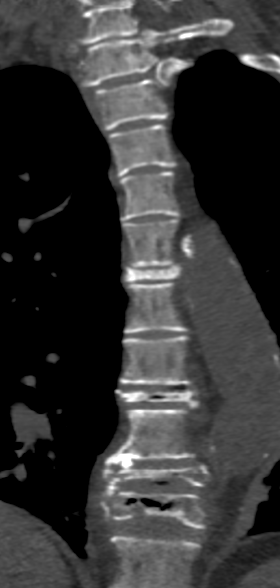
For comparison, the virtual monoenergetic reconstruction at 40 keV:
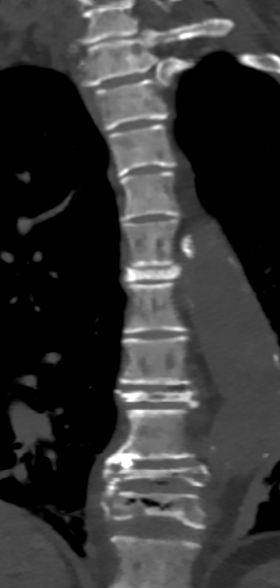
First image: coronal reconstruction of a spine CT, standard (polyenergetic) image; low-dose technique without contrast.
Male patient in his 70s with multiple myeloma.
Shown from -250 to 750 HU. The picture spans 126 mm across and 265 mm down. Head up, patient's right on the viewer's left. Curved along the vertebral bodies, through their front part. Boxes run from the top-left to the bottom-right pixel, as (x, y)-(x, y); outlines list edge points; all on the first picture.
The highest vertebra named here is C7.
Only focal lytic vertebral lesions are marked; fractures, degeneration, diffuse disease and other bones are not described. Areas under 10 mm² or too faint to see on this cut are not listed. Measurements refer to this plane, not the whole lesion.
Vertebrae in view: C7 to L1.
Recorded lesions:
Osteolytic lesion, 6 mm, at (131, 44)-(144, 53). Osteolytic lesion, 10 mm, in 2 parts (size of the first), (155, 238)-(165, 259) and (135, 236)-(145, 246). 8 mm osteolytic lesion, at (137, 358)-(147, 374). Osteolytic lesion, 10 mm, at (184, 474)-(204, 480). 5 mm osteolytic lesion, at (133, 561)-(141, 570).
Summary: five osteolytic lesions.